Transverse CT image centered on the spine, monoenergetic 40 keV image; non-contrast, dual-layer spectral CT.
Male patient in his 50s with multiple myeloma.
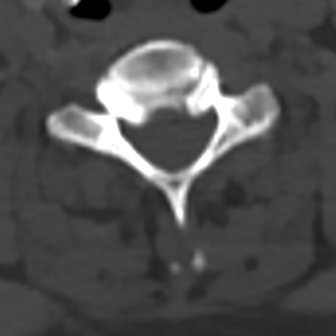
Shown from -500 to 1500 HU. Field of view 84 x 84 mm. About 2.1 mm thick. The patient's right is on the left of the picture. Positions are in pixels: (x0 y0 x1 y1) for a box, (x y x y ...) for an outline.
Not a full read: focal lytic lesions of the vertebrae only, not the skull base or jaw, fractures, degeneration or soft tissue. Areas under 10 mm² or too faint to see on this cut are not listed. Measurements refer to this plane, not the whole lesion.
The slice lies in the cervical spine.
Spine lesions on this image:
No focal lytic lesion is marked on this image.